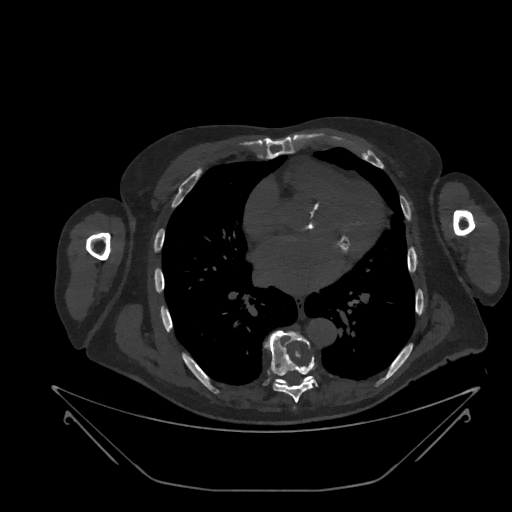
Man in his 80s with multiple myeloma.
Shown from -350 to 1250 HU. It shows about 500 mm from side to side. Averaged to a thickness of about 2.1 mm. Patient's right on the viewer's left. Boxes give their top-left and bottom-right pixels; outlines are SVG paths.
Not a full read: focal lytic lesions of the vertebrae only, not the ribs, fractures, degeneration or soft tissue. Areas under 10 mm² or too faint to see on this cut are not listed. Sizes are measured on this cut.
CT, axial slice, full field of view, 40 keV virtual monoenergetic image; unenhanced low-dose dual-energy scan.
Region: thoracic spine.
Vertebra: x1=269 y1=331 x2=316 y2=402.
Lesions:
Lytic lesion, 6 x 4 mm, at x1=275 y1=363 x2=279 y2=367. 30 x 22 mm lytic lesion, in 2 parts (size of the first), outline M292 341H301L307 345V348L311 356L307 366H299L290 359L287 353L286 345Z and x1=280 y1=336 x2=290 y2=345.
In all, two lytic lesions on this image. Largest: 30 x 22 mm.